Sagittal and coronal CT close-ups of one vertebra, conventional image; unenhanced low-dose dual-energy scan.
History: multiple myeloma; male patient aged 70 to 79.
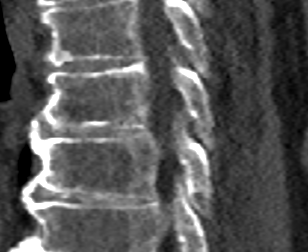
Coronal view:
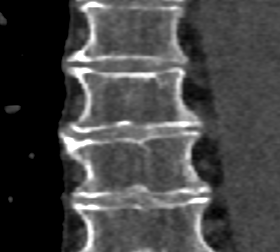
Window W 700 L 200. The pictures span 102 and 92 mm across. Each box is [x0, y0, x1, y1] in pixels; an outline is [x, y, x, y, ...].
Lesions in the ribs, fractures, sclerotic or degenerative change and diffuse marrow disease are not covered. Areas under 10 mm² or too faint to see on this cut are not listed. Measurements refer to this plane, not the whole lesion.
Region: thoracic spine.
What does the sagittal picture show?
No lytic lesion is recorded on this cut.
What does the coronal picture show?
| Label | Size on this cut | Position |
|---|---|---|
| focal osteolytic lesion | 13 mm | [153, 209, 187, 242] |